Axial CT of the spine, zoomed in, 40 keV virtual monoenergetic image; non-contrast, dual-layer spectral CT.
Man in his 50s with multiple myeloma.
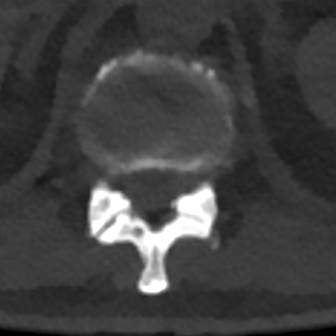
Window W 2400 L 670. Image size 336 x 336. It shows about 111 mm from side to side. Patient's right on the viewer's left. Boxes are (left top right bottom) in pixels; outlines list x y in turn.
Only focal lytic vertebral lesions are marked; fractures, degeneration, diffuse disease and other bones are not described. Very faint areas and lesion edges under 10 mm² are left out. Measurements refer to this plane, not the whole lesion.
Region: thoracic spine.
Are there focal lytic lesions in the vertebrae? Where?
No lytic lesion is recorded on this cut.